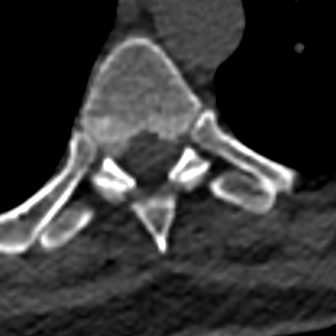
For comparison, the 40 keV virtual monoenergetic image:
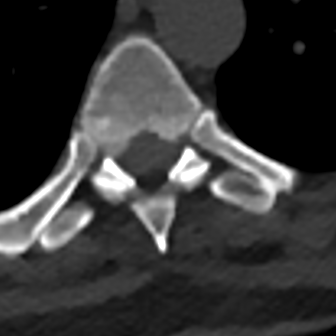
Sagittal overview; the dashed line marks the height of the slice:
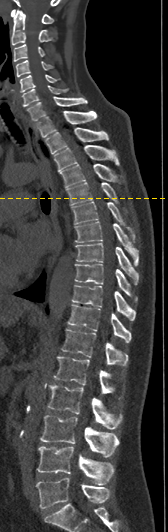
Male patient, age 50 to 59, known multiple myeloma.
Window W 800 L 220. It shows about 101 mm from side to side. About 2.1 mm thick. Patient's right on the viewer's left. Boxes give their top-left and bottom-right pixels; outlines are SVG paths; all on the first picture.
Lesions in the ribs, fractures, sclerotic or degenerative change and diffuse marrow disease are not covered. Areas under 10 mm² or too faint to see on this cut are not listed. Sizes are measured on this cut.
First image: spine CT, axial close-up, conventional image; non-contrast, dual-layer spectral CT.
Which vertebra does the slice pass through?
The slice cuts parts of T5 and T6.
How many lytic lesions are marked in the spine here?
No lytic lesion was outlined on this cut.